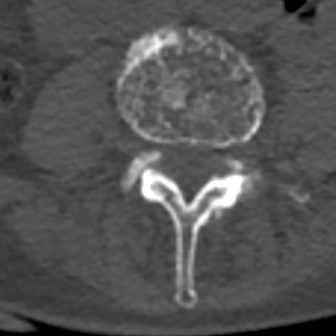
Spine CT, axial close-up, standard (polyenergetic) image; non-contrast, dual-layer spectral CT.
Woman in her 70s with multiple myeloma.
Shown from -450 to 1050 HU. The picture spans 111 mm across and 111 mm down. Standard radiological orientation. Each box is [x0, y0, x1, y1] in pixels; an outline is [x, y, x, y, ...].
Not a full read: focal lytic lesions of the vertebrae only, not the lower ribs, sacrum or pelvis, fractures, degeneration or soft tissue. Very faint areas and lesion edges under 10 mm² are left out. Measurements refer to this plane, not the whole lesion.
Region: lumbar spine.
Vertebra: [117, 27, 306, 307].
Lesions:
23 x 18 mm lytic lesion, in 4 parts (size of the first), outline [169, 48, 178, 57, 184, 51, 203, 51, 206, 56, 220, 60, 233, 57, 234, 64, 228, 73, 220, 77, 203, 79, 198, 74, 196, 84, 199, 90, 196, 96, 186, 103, 185, 97, 190, 87, 185, 80, 196, 72, 192, 68, 171, 70, 165, 61], outline [167, 107, 181, 111, 180, 119, 190, 126, 188, 136, 181, 134, 168, 120, 165, 112], [141, 95, 154, 124] and [197, 125, 214, 139].